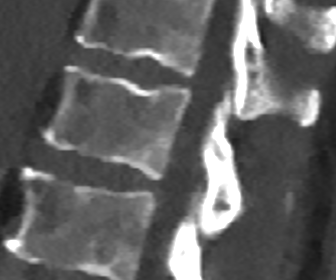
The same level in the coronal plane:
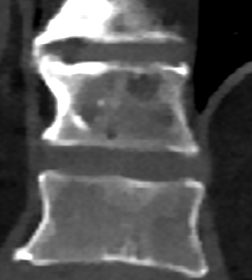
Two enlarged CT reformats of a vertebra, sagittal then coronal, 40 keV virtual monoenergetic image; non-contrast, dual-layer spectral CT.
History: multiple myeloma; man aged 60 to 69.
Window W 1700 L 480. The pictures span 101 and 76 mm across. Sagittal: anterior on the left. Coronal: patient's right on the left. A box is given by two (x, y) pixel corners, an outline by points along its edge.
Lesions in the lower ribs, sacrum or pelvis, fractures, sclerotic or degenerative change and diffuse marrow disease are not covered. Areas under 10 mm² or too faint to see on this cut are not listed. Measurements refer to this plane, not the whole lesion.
The pictures show the thoracic and lumbar spine.
Centered on T12. Also in view: T10, T11 and L1.
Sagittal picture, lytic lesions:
5 mm focal lytic lesion, at (78, 83)-(91, 99). Focal lytic lesion, 5 mm, at (37, 218)-(54, 231).
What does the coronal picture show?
5 mm focal lytic lesion, at (81, 106)-(97, 121). 10 mm focal lytic lesion, at (127, 76)-(158, 96).
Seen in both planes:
Sagittal (78, 83)-(91, 99) matches coronal (127, 76)-(158, 96); AP 4 mm, transverse 9 mm, craniocaudal 6 mm.